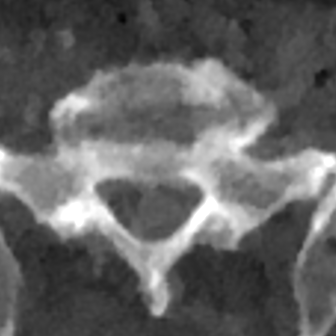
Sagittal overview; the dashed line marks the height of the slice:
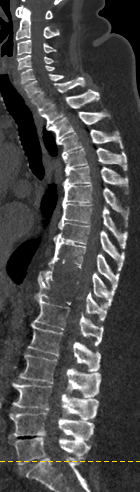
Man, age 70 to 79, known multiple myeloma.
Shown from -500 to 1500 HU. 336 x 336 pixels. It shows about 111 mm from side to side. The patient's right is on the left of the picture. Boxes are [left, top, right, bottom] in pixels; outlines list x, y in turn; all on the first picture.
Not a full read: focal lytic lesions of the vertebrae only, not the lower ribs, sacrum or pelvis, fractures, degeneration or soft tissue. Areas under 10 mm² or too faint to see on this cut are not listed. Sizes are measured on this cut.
First image: spine CT, axial close-up, monoenergetic 40 keV image; low-dose, no contrast.
This is L5.
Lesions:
No lytic lesion was outlined on this cut.